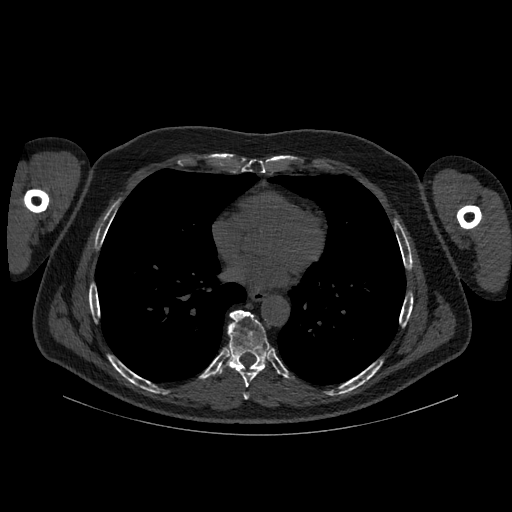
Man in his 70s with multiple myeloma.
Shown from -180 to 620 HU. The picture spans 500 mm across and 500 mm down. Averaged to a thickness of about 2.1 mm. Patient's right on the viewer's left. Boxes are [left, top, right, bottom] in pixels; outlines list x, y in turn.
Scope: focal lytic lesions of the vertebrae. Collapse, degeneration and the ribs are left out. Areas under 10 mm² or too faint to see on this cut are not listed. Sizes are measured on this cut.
Axial CT slice of the trunk, conventional reconstruction; low-dose technique without contrast.
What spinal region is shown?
Thoracic spine.
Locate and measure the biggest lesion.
2.1 x 1.2 cm lytic lesion, at [238, 317, 258, 330].
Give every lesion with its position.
2.1 x 1.2 cm lytic lesion, at [238, 317, 258, 330].
0.8 x 0.4 cm lytic lesion, at [240, 330, 246, 335].
0.8 x 0.4 cm lytic lesion, at [263, 343, 266, 350].